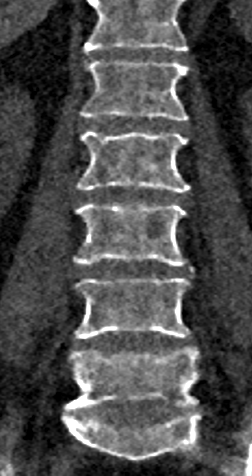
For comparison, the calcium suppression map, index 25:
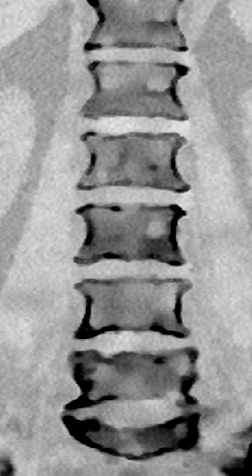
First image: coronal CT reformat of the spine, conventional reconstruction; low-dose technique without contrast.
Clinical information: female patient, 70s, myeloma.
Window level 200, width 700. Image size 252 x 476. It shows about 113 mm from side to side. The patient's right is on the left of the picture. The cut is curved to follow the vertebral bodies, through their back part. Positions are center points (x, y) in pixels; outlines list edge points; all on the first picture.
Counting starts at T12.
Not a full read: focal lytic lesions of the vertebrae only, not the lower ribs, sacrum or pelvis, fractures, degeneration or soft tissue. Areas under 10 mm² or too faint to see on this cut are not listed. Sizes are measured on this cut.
Vertebrae in view: T12 to L5.
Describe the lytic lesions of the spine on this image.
Osteolytic lesion, 11 mm, at center (101, 172). 9 mm osteolytic lesion, at center (155, 229). Osteolytic lesion, 7 mm, at center (173, 396). Osteolytic lesion, 5 mm, at center (182, 367).
Total: four osteolytic lesions. Largest: 11 mm.